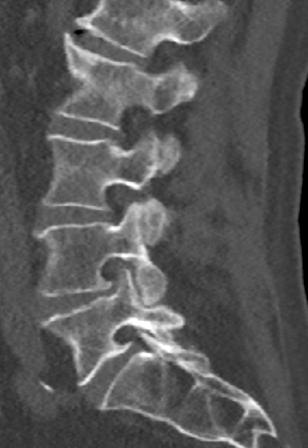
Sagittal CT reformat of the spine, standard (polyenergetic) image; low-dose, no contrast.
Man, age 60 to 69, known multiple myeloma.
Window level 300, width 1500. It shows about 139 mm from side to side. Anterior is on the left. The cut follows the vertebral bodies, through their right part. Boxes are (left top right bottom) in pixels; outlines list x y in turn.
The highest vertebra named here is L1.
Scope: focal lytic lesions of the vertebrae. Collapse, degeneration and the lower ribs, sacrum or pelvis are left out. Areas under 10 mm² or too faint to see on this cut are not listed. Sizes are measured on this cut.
Levels shown: L1 to L5.
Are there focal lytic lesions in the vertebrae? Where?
Focal lytic lesion, 10 by 6 mm, seen as 2 separate areas, of which the first was measured, (111 23 127 43) and (111 0 132 14). Focal lytic lesion, 7 by 5 mm, at (155 93 166 106).
In all, two focal lytic lesions on this image. The largest measures 10 by 6 mm.